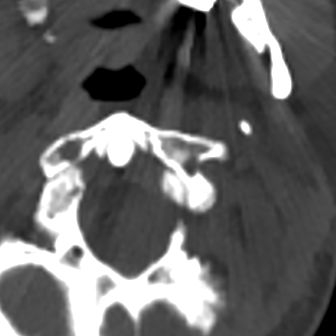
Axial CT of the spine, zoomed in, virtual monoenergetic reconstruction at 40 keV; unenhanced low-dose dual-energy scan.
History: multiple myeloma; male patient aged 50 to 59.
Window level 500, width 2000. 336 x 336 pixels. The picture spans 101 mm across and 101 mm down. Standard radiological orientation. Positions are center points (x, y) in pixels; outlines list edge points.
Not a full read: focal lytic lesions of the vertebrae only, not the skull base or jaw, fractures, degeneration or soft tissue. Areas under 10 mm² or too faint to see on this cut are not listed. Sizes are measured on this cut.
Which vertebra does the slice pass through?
Levels in the slice: C1 and C2.
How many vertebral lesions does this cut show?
No lytic lesion was outlined on this cut.